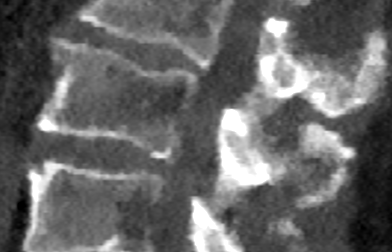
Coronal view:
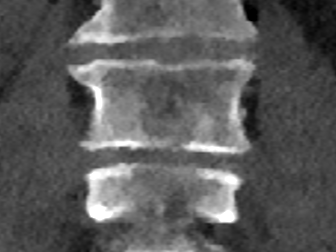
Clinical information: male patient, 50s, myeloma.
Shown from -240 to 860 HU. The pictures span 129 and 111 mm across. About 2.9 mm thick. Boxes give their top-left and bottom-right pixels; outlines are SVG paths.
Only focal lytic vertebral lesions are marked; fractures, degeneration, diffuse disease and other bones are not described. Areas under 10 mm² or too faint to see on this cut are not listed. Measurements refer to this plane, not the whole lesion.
Two enlarged CT reformats of a vertebra, sagittal then coronal, monoenergetic 40 keV image; non-contrast, dual-layer spectral CT.
Lumbar spine.
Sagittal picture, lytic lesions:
No lytic lesion was outlined on this cut.
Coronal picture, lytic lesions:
No focal lytic lesion is marked on this image.